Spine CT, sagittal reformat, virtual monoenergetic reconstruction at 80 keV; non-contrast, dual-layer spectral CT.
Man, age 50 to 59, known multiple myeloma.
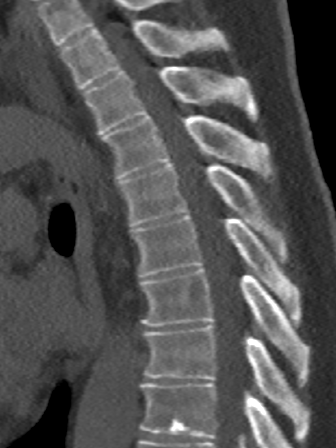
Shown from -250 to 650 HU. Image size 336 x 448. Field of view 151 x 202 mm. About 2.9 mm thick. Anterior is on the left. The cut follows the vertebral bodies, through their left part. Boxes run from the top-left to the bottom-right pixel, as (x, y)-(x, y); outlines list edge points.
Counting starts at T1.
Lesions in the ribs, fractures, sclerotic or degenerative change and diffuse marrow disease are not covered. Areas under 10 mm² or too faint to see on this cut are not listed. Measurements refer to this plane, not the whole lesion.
Levels shown: T1 to T10.
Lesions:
Partly shown focal osteolytic lesion, at (43, 0)-(65, 14).
11 x 6 mm focal osteolytic lesion, at (204, 135)-(226, 147).
9 x 5 mm focal osteolytic lesion, at (190, 282)-(200, 300).